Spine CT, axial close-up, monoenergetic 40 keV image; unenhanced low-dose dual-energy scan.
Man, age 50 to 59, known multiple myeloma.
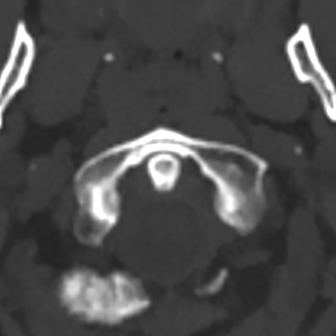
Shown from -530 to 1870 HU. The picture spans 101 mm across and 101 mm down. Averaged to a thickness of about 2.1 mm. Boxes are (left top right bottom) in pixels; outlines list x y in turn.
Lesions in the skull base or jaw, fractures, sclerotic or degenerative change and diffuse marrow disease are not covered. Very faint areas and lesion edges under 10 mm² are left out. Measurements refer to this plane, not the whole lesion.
Levels in the slice: C1 and C2.
Vertebra: (73 128 264 245).
Spine lesions on this image:
No lytic lesion was outlined on this cut.